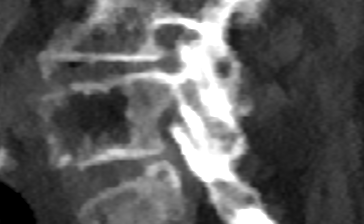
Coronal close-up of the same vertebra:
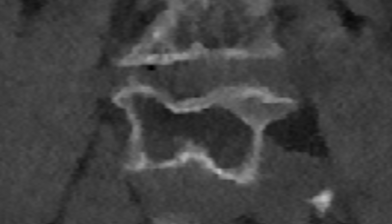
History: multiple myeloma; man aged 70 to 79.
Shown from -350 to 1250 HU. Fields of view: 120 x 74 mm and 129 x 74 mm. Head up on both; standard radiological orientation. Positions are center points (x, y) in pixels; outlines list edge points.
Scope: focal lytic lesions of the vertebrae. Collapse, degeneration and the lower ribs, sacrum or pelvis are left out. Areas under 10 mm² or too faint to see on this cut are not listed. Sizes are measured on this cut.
Sagittal and coronal CT close-ups of one vertebra, 40 keV virtual monoenergetic image; low-dose, no contrast.
Lumbar spine.
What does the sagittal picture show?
Lytic lesion, 11 by 9 mm, in 3 parts (size of the first), outline (117, 17) (130, 32) (140, 20) (142, 37) (138, 39) (131, 34) (122, 45) (119, 45) (119, 38) (116, 34), center (97, 41) and center (130, 12). Partly shown lytic lesion, at center (185, 6). Lytic lesion, 27 by 20 mm, outline (114, 86) (127, 98) (124, 110) (127, 141) (96, 146) (84, 136) (76, 155) (72, 155) (60, 142) (57, 127) (51, 120) (54, 111) (65, 108) (69, 95) (108, 94).
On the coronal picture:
12 by 7 mm lytic lesion, at center (181, 31). 42 by 22 mm lytic lesion, outline (134, 95) (154, 98) (175, 113) (222, 107) (250, 127) (250, 149) (240, 164) (224, 168) (202, 143) (189, 139) (172, 158) (154, 162) (144, 149) (144, 129) (135, 114).
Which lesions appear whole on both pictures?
Sagittal center (89, 120) matches coronal center (192, 131); AP 25 mm, transverse 40 mm, craniocaudal 24 mm.